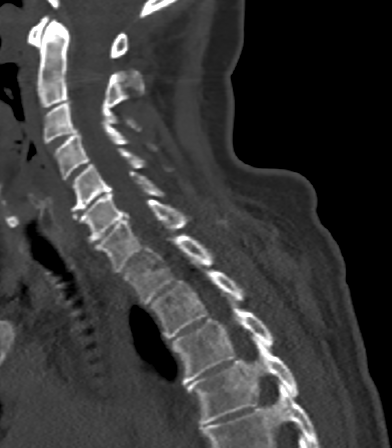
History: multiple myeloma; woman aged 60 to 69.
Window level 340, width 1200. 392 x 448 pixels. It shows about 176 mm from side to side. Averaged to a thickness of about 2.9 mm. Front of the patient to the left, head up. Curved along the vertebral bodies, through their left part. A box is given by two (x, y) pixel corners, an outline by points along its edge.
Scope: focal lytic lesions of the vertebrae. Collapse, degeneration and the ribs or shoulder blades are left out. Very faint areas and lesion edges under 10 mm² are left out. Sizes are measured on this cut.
Sagittal reconstruction of a spine CT, conventional reconstruction; unenhanced low-dose dual-energy scan.
Vertebrae in view: C1 to T5.
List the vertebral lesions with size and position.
No lytic lesion was outlined on this cut.